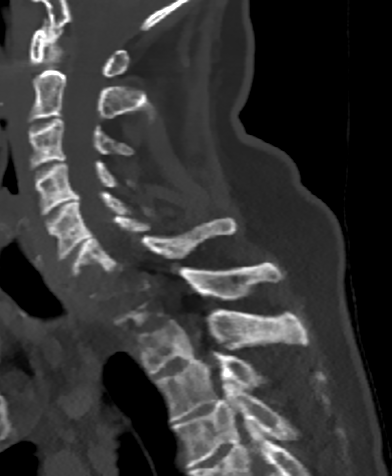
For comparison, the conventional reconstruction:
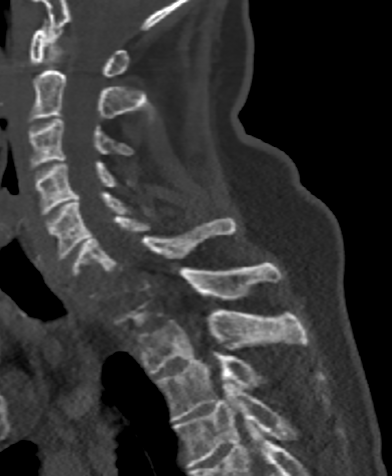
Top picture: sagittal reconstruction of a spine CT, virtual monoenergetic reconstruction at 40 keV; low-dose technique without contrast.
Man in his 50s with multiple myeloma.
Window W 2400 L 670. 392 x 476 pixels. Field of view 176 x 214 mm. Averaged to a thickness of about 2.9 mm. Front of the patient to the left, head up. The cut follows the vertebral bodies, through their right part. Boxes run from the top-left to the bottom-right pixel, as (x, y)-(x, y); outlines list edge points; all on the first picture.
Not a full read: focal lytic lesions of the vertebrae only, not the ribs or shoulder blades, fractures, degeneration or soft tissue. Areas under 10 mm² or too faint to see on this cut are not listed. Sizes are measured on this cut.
Vertebrae in view: C1 to T5.
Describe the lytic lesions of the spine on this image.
| Finding | Size | Location |
|---|---|---|
| focal lytic lesion | 30 by 13 mm | outline (90, 262) (99, 264) (108, 274) (119, 274) (124, 270) (131, 270) (140, 276) (143, 286) (133, 295) (126, 296) (118, 292) (102, 293) (91, 290) (79, 283) (77, 278) (81, 267) |
| focal lytic lesion | 14 by 10 mm | outline (144, 337) (150, 337) (159, 347) (167, 347) (171, 350) (165, 355) (160, 355) (157, 363) (151, 363) (149, 362) (149, 359) (157, 353) (157, 348) (145, 345) |
| focal lytic lesion | 6 by 4 mm | (168, 379)-(176, 392) |
| focal lytic lesion | 8 by 5 mm | (205, 422)-(215, 439) |